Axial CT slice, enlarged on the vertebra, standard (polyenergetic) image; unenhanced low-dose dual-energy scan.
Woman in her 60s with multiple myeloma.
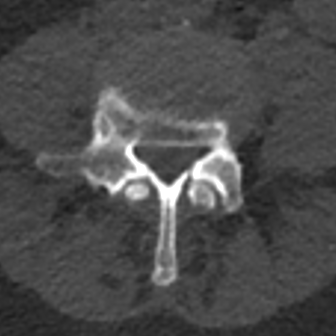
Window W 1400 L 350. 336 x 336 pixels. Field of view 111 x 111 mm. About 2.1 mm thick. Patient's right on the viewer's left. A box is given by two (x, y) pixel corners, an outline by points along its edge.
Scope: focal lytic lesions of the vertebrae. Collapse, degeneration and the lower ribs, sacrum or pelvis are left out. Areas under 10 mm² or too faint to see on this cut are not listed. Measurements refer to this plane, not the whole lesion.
Lumbar spine.
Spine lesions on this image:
No lytic lesion is recorded on this cut.